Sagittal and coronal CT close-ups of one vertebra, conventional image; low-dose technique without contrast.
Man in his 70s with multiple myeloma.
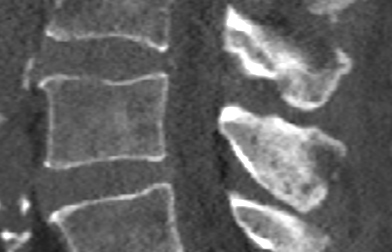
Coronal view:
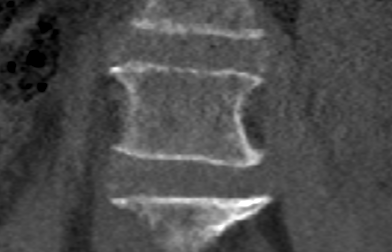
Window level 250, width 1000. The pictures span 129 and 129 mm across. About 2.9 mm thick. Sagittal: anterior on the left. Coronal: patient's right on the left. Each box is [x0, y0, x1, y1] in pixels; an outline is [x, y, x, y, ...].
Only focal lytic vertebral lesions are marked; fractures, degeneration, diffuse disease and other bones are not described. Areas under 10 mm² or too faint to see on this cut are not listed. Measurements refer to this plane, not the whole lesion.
Region: lumbar spine.
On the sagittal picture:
No focal lytic lesion is marked on this image.
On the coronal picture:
No focal lytic lesion is marked on this image.